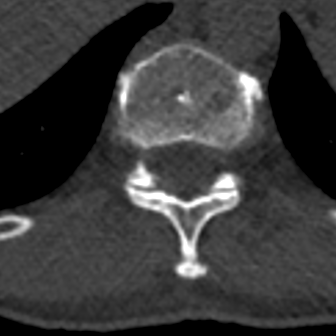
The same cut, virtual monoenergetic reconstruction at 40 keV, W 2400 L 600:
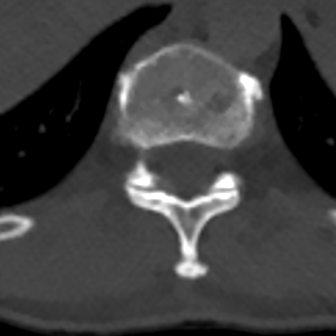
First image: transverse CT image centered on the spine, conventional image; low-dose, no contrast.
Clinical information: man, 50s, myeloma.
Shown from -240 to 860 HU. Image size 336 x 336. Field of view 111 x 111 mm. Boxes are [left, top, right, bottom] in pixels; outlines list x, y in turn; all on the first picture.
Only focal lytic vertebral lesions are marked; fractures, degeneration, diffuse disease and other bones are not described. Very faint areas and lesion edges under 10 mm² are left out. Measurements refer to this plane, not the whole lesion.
Thoracic spine.
Recorded lesions:
Lytic lesion, 8 x 5 mm, at [207, 94, 230, 111].
Total: one lytic lesion.